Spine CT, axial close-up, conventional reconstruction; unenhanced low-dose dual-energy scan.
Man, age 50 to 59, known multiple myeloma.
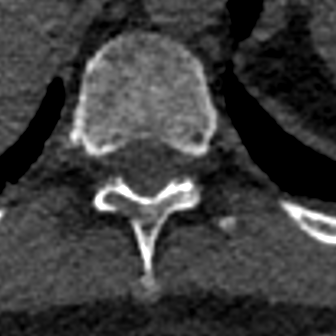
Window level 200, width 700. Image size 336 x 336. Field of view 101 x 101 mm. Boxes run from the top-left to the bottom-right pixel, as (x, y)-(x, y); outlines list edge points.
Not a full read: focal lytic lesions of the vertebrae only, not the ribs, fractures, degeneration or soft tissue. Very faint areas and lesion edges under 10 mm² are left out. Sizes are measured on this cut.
The slice lies in the thoracic spine.
Vertebra: (70, 35)-(231, 283).
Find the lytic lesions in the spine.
Focal lytic lesion, 9 by 4 mm, at (106, 49)-(134, 63).
Summary: one focal lytic lesion.